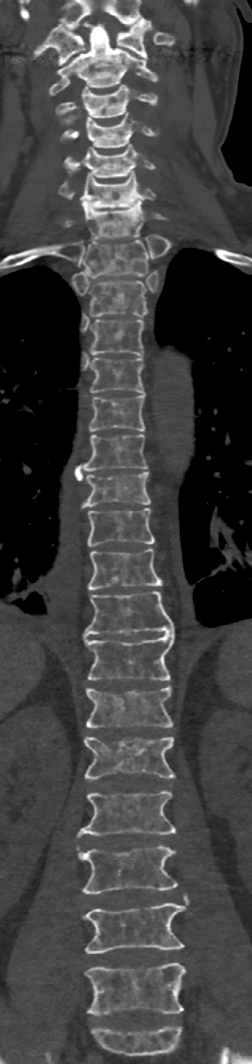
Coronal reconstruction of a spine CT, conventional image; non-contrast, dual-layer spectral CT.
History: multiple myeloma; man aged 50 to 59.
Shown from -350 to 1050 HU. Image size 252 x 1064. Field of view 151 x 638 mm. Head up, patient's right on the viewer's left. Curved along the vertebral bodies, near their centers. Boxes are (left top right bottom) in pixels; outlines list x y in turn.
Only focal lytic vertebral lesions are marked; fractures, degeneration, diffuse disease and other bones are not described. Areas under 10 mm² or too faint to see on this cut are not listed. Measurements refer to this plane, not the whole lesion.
Levels shown: C1 to L5.
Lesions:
- Focal osteolytic lesion, 0.6 x 0.3 cm, at (89 66 99 71).
- Focal osteolytic lesion, 0.4 x 0.3 cm, at (110 97 116 102).
- Focal osteolytic lesion, 0.6 x 0.4 cm, at (88 185 94 193).
- Focal osteolytic lesion, 0.4 x 0.4 cm, at (112 192 118 198).
- Focal osteolytic lesion, 0.7 x 0.6 cm, at (87 220 96 229).
- Focal osteolytic lesion, 0.5 x 0.3 cm, at (130 227 135 233).
- Focal osteolytic lesion, 0.8 x 0.6 cm, at (88 249 98 260).
- Focal osteolytic lesion, 0.6 x 0.4 cm, at (116 261 124 268).
- Focal osteolytic lesion, 1.2 x 0.8 cm, seen as 2 separate areas, of which the first was measured, (128 245 144 257) and (133 263 144 271); attenuation near 90 HU.
- Focal osteolytic lesion, 1.7 x 1.0 cm, seen as 5 separate areas, of which the first was measured, (125 290 143 314), (103 288 116 304), (89 286 101 295), (126 308 133 313) and (95 305 100 310); attenuation near 120 HU.
- Focal osteolytic lesion, 2.8 x 1.6 cm, outline (131 323 136 323 138 327 136 349 132 349 131 347 123 347 120 344 117 347 108 346 105 349 97 349 98 342 101 338 100 327 115 327 116 330 113 331 113 340 115 342 119 342 125 335 125 330 128 325); attenuation near 100 HU.
- Focal osteolytic lesion, 1.5 x 1.0 cm, seen as 2 separate areas, of which the first was measured, (96 368 114 388) and (120 365 136 383); attenuation near 80 HU.
- Focal osteolytic lesion, 1.9 x 1.2 cm, seen as 2 separate areas, of which the first was measured, outline (98 401 102 403 109 403 111 408 108 408 106 411 111 413 113 416 119 416 122 420 120 423 111 424 107 422 105 424 103 421 100 421 98 417 101 414 101 408 98 406) and (119 400 138 425); attenuation near 80 HU.
- Focal osteolytic lesion, 1.6 x 1.2 cm, at (95 440 115 465); attenuation near 70 HU.
- Focal osteolytic lesion, 1.7 x 1.3 cm, outline (132 438 141 438 141 442 138 448 138 453 141 457 140 464 135 464 129 455 127 455 125 458 122 458 120 456 120 454 122 453 131 452 131 450 128 447 132 443); attenuation near 80 HU.
- Focal osteolytic lesion, 1.0 x 0.5 cm, at (90 478 106 485).
- Focal osteolytic lesion, 0.6 x 0.4 cm, at (94 493 102 500).
- Focal osteolytic lesion, 0.5 x 0.3 cm, at (108 490 115 495).
- Focal osteolytic lesion, 2.1 x 1.5 cm, seen as 2 separate areas, of which the first was measured, (92 514 117 541) and (123 513 144 537); attenuation near 60 HU.
- Focal osteolytic lesion, 2.2 x 1.5 cm, seen as 2 separate areas, of which the first was measured, outline (149 552 150 558 149 562 146 565 146 572 149 574 151 578 149 581 145 580 145 572 141 572 142 567 138 564 133 567 138 578 136 579 132 577 128 581 128 563 133 558 141 559 146 553) and outline (103 554 106 554 111 559 113 565 110 568 110 570 112 572 119 571 119 573 112 575 108 580 101 584 96 581 96 578 99 574 106 574 107 569 102 563 97 562 95 560 95 557); attenuation near 70 HU.
- Focal osteolytic lesion, 2.9 x 2.0 cm, seen as 2 separate areas, of which the first was measured, outline (150 595 155 595 156 602 153 608 157 615 165 619 167 623 155 627 144 626 142 622 139 623 138 627 120 625 119 619 126 619 127 616 139 612 134 608 134 603 140 601 140 597 150 600 152 598) and outline (95 598 114 598 119 603 116 611 120 613 122 616 108 616 108 624 105 630 101 629 101 626 104 624 103 617 106 616 108 613 103 612 99 608 98 602 102 601 100 599); attenuation near 60 HU.
- Focal osteolytic lesion, 2.4 x 1.6 cm, seen as 2 separate areas, of which the first was measured, (98 643 136 671) and outline (156 642 166 643 167 645 156 655 157 657 152 663 157 667 157 669 160 672 158 676 155 676 154 672 151 669 144 669 144 665 142 663 136 662 136 658 144 658 152 654 153 652 149 649 152 649 153 647 147 644); attenuation near 60 HU.
- Focal osteolytic lesion, 0.7 x 0.5 cm, at (93 713 100 724).
- Focal osteolytic lesion, 1.3 x 0.9 cm, at (145 693 165 708); attenuation near 120 HU.
- Focal osteolytic lesion, 1.4 x 0.7 cm, at (91 760 112 774); attenuation near 70 HU.
- Focal osteolytic lesion, 0.8 x 0.6 cm, seen as 2 separate areas, of which the first was measured, (149 756 160 765) and (147 744 158 753).
- Focal osteolytic lesion, 1.7 x 1.1 cm, seen as 4 separate areas, of which the first was measured, (93 813 121 831), (113 805 125 813), (94 797 103 805) and (126 804 133 808); attenuation near 70 HU.
- Focal osteolytic lesion, 2.2 x 1.5 cm, seen as 2 separate areas, of which the first was measured, (93 853 119 888) and outline (136 861 147 862 148 865 151 865 153 867 150 869 150 871 154 873 158 881 157 886 148 882 141 883 135 878 131 878 125 881 122 876 122 870 124 868 132 870 135 866); attenuation near 60 HU.
- Focal osteolytic lesion, 3.4 x 1.5 cm, outline (108 915 111 917 118 915 117 924 121 929 126 926 125 919 128 916 132 917 138 923 137 926 141 929 147 927 147 922 145 920 150 919 154 922 152 932 142 936 140 935 140 930 135 929 133 931 133 936 127 936 125 931 122 929 116 935 108 935 105 937 106 938 100 939 100 935 102 933 101 930 104 929 101 923); attenuation near 70 HU.
- Focal osteolytic lesion, 2.0 x 1.1 cm, at (105 972 123 1005); attenuation near 50 HU.
- Focal osteolytic lesion, 1.1 x 0.8 cm, seen as 2 separate areas, of which the first was measured, (143 982 155 999) and (163 967 175 982); attenuation near 50 HU.